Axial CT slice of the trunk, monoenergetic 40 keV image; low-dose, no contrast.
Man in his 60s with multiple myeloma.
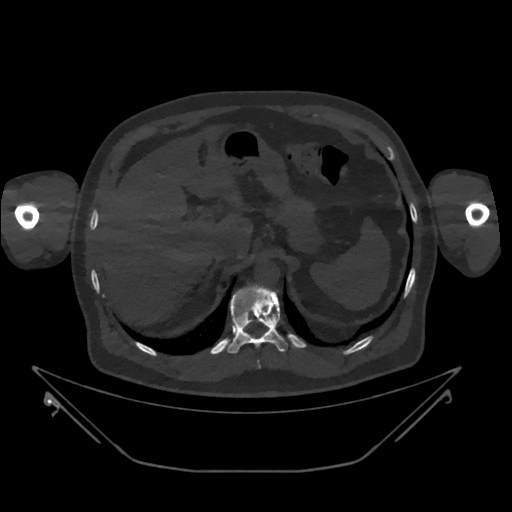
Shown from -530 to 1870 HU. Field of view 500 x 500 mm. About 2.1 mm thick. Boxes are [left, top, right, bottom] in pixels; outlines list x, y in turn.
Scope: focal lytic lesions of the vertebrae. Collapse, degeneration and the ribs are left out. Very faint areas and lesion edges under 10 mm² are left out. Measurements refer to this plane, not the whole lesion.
Region: thoracic spine.
This is T11.
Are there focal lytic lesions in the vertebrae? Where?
- Lytic lesion, 10 mm, seen as 2 separate areas, of which the first was measured, [248, 311, 256, 319] and [268, 306, 276, 317].